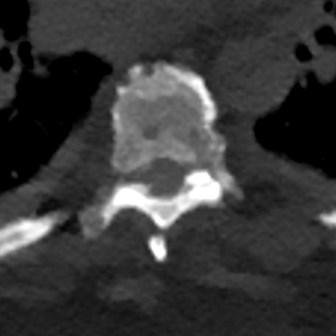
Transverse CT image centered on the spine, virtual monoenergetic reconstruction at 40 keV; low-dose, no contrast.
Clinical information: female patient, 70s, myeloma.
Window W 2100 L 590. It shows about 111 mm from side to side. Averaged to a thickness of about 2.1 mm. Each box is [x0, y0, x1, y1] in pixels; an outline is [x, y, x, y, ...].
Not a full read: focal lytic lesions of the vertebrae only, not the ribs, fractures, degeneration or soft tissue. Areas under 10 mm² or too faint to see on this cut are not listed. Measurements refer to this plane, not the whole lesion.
The slice lies in the thoracic spine.
Levels in the slice: T6 and T7.
T7 lies at [81, 66, 221, 237].
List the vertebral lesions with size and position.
[{"label": "lytic lesion", "size": "5 x 5 mm", "location": "[143, 125, 157, 139]"}]